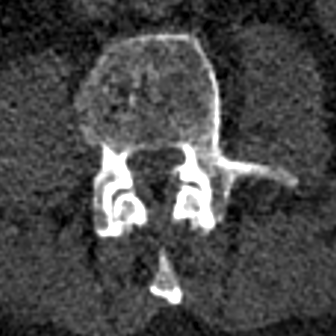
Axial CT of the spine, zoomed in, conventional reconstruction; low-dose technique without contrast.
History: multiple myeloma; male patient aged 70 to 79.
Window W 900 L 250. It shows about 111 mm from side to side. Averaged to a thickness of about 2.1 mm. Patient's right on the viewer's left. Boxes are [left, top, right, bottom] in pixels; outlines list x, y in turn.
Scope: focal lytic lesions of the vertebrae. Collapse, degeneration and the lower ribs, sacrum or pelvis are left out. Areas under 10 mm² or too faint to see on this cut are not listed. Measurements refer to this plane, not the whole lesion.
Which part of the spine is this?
The slice lies in the lumbar spine.
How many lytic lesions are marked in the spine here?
Two focal lytic lesions.
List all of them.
Focal lytic lesion, 0.9 x 0.4 cm, seen as 2 separate areas, of which the first was measured, [103, 103, 126, 122] and [118, 82, 136, 98].
Focal lytic lesion, 0.7 x 0.4 cm, at [189, 95, 205, 114].